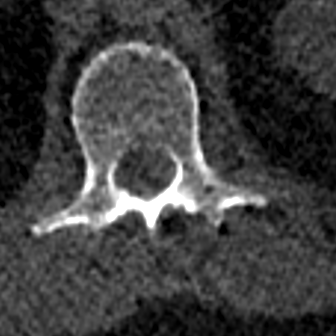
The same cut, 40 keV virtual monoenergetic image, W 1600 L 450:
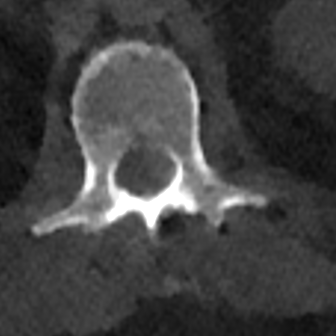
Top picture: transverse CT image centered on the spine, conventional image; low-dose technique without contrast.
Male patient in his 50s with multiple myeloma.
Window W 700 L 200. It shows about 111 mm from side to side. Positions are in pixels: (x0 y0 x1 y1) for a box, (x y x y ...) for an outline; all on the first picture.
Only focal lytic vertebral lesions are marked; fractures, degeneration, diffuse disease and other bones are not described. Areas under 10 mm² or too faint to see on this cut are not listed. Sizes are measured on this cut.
Lumbar spine.
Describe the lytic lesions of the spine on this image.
No lytic lesion is recorded on this cut.